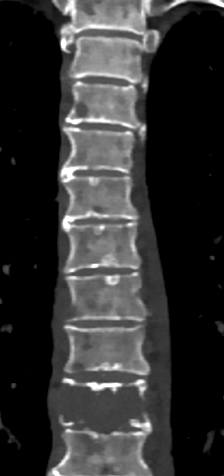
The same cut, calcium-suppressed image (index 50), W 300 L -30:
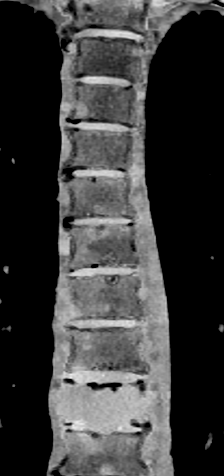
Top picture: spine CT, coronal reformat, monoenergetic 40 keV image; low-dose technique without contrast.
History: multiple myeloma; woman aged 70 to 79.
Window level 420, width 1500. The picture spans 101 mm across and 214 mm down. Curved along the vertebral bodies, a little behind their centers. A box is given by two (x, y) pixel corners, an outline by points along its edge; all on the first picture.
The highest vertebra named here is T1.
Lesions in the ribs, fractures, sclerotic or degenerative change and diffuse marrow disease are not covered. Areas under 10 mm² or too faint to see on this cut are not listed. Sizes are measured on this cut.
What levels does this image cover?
Levels shown: T1 to T10.
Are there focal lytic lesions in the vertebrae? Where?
Partly shown focal osteolytic lesion, at (78, 0)-(101, 15).
7 mm focal osteolytic lesion, at (76, 101)-(88, 116).
5 mm focal osteolytic lesion, at (76, 152)-(86, 160).
5 mm focal osteolytic lesion, at (72, 363)-(83, 371).
8 mm focal osteolytic lesion, at (81, 335)-(90, 351).
36 mm focal osteolytic lesion, outline (72, 386) (88, 387) (97, 395) (105, 388) (114, 393) (122, 387) (134, 386) (138, 390) (143, 418) (131, 418) (125, 423) (105, 418) (65, 421) (63, 416) (70, 409) (68, 399).
10 mm focal osteolytic lesion, at (81, 434)-(96, 454).
Partly shown focal osteolytic lesion, at (100, 465)-(111, 475).